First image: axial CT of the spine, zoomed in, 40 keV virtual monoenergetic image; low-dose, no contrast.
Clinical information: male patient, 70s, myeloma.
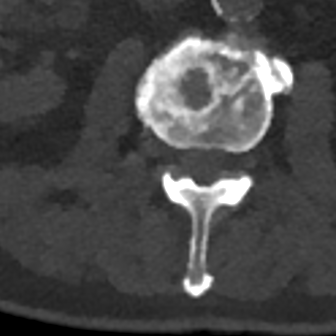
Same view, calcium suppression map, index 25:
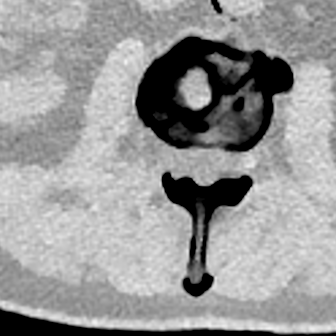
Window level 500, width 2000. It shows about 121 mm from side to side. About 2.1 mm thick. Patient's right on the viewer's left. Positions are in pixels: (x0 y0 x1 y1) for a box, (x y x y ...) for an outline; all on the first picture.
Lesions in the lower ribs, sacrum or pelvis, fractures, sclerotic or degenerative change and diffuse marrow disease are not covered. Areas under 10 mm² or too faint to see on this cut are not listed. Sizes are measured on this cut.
The slice lies in the lumbar spine.
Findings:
No focal lytic lesion is marked on this image.